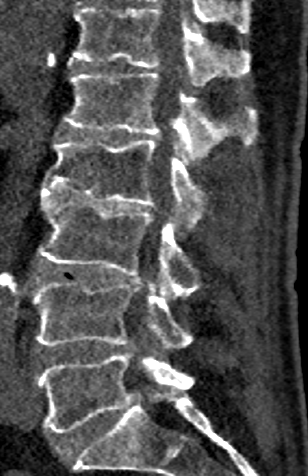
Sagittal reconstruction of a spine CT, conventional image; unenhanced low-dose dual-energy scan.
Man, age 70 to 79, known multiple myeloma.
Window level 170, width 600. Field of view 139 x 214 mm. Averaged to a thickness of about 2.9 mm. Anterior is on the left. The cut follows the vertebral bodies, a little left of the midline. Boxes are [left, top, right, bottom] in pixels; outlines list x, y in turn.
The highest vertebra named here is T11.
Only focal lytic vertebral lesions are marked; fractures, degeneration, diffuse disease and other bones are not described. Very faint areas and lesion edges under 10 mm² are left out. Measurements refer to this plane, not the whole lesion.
Levels shown: T11 to L5.
Lesions:
Lytic lesion, 14 mm, outline [175, 258, 182, 261, 192, 275, 192, 281, 187, 286, 171, 274, 171, 261].
In all, one lytic lesion on this image.